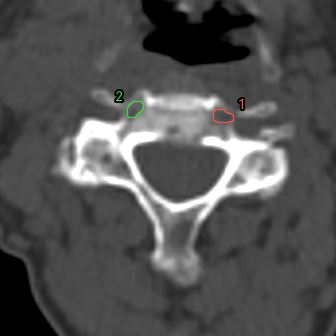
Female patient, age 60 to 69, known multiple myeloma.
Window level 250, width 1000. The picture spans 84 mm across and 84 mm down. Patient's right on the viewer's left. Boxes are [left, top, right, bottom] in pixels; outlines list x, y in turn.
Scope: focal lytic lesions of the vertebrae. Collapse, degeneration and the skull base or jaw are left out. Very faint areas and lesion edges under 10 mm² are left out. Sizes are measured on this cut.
Axial CT of the spine, zoomed in, standard (polyenergetic) image; non-contrast, dual-layer spectral CT.
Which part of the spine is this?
Cervical spine.
Level: C4.
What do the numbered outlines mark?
1. 5 mm focal lytic lesion, at [214, 110, 232, 121].
2. 4 mm focal lytic lesion, at [128, 102, 142, 116].